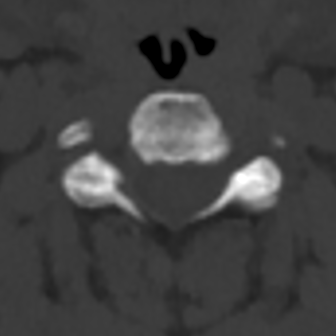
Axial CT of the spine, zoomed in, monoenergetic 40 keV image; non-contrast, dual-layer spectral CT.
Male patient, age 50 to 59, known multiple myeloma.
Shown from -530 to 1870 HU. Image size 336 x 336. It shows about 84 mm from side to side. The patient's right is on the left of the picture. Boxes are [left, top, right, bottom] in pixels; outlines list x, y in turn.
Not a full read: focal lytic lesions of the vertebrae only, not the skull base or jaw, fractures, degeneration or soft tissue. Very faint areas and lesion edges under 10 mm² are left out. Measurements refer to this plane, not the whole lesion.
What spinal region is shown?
Region: cervical spine.
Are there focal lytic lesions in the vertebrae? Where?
No focal lytic lesion is marked on this image.